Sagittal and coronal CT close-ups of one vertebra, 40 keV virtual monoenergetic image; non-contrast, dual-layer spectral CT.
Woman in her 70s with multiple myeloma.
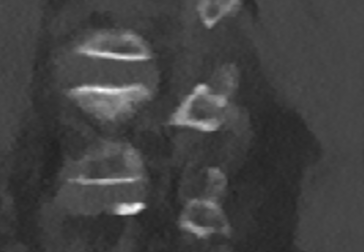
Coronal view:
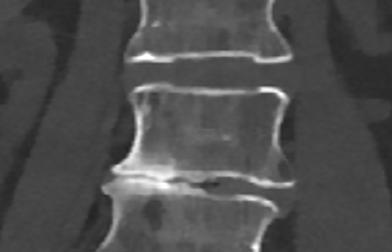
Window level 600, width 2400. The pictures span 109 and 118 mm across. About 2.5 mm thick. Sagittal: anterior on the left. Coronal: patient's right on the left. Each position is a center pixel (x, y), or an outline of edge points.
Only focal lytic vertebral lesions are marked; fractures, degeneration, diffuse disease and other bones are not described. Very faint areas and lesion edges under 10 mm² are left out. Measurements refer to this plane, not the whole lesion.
Region: lumbar spine.
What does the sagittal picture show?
Osteolytic lesion, 7 x 3 mm, at center (126, 47). 13 x 6 mm osteolytic lesion, at center (104, 166).
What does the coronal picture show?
Osteolytic lesion, 5 x 3 mm, at center (223, 38). 5 x 3 mm osteolytic lesion, at center (153, 101). 6 x 3 mm osteolytic lesion, at center (284, 170). Osteolytic lesion, 10 x 6 mm, at center (153, 214).
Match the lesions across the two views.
The lesion at center (104, 166) (sagittal) is the one at center (284, 170) (coronal): 12 mm front to back, 4 mm side to side, 7 mm tall.